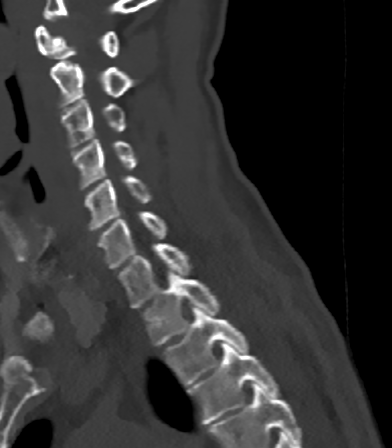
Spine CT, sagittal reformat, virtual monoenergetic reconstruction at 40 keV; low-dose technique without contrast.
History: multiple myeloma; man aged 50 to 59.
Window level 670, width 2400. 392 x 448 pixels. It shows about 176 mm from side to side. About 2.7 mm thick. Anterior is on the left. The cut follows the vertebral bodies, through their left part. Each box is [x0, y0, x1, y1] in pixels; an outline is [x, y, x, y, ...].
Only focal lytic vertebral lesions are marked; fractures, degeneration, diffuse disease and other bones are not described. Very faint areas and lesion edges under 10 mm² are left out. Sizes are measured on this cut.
Levels shown: C1 to T5.
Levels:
C1: [34, 25, 118, 59]; C2: [50, 61, 132, 104]; C3: [61, 100, 124, 147]; C4: [73, 139, 136, 187]; C5: [85, 177, 151, 230]; C6: [97, 212, 167, 268]; C7: [119, 244, 189, 307]; T1: [142, 272, 218, 345]; T2: [164, 308, 248, 384]; T3: [188, 344, 276, 423]; T4: [209, 384, 301, 447]; T5: [275, 432, 298, 447]
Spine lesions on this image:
Focal lytic lesion, 4 x 3 mm, at [93, 199, 100, 206].
Focal lytic lesion, 6 x 3 mm, at [115, 228, 122, 240].
Focal lytic lesion, 5 x 3 mm, at [228, 368, 238, 375].